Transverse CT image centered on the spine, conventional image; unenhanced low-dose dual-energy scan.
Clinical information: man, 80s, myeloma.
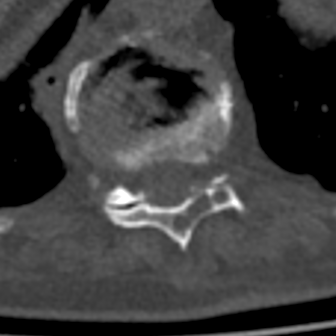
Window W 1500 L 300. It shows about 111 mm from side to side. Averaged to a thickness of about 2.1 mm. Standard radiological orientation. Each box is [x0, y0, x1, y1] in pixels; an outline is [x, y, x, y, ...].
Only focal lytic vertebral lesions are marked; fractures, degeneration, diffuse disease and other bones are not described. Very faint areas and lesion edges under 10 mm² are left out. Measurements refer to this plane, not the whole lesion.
Thoracic spine.
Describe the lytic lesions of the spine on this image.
No focal lytic lesion is marked on this image.